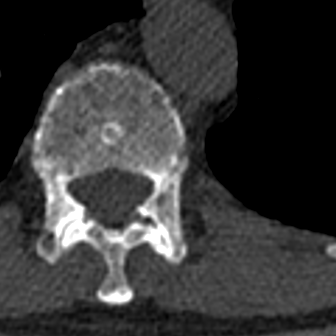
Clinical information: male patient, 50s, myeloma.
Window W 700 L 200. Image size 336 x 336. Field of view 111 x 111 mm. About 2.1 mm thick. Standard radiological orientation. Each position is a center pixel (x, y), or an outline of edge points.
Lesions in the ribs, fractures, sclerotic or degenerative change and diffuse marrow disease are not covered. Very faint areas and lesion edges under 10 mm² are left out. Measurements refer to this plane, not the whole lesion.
Axial CT slice, enlarged on the vertebra, 80 keV virtual monoenergetic image; low-dose technique without contrast.
The slice lies in the thoracic spine.
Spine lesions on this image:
8 x 3 mm focal osteolytic lesion, at center (48, 239). Focal osteolytic lesion, 7 x 4 mm, at center (158, 101).
Summary: two focal osteolytic lesions.